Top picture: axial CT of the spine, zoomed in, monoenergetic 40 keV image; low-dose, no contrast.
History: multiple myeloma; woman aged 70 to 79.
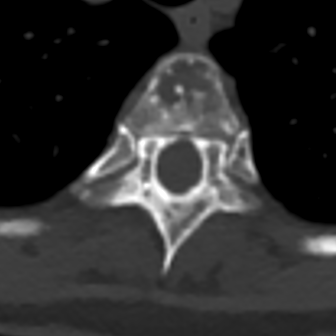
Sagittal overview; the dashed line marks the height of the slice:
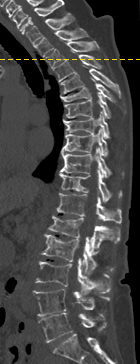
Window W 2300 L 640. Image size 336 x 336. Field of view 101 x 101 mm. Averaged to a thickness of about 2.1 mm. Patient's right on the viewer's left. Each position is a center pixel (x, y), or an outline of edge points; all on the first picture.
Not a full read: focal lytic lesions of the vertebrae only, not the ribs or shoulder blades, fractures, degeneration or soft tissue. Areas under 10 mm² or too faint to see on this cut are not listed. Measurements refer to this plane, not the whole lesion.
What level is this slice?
The slice cuts parts of T3 and T4.
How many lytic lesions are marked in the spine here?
One focal lytic lesion.
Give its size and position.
- Focal lytic lesion, 17 by 12 mm, outline (178, 60) (185, 60) (190, 65) (204, 63) (205, 67) (201, 71) (197, 70) (196, 74) (208, 80) (212, 88) (211, 93) (194, 88) (187, 90) (181, 85) (175, 85) (173, 90) (179, 100) (168, 104) (158, 94) (157, 89) (161, 82) (161, 74) (171, 76) (174, 64).